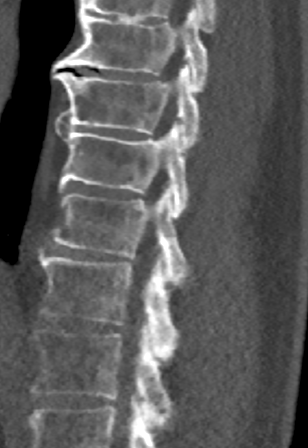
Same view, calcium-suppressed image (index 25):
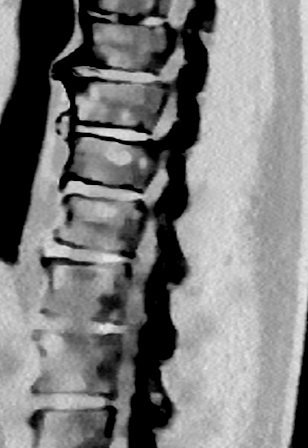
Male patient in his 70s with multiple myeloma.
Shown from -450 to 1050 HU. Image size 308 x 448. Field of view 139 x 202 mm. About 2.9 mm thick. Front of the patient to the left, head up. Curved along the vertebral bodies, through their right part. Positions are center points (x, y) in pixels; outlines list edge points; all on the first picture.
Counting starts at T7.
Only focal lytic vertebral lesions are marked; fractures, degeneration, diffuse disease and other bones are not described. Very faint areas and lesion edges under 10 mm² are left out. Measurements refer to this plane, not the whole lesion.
First image: sagittal reconstruction of a spine CT, conventional reconstruction; low-dose technique without contrast.
The image shows T7 to L2.
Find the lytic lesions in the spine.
[{"label": "focal lytic lesion", "size": "partly visible", "location": "center (111, 4)"},
{"label": "focal lytic lesion", "size": "12 x 7 mm", "location": "center (106, 33)"},
{"label": "focal lytic lesion", "size": "17 x 14 mm", "location": "center (90, 102)"},
{"label": "focal lytic lesion", "size": "12 x 8 mm", "location": "center (118, 156)"},
{"label": "focal lytic lesion", "size": "5 x 2 mm", "location": "center (142, 162)"},
{"label": "focal lytic lesion", "size": "9 x 6 mm", "location": "center (105, 209)"},
{"label": "focal lytic lesion", "size": "10 x 9 mm", "location": "center (52, 344)"}]